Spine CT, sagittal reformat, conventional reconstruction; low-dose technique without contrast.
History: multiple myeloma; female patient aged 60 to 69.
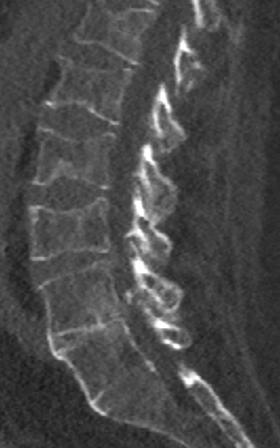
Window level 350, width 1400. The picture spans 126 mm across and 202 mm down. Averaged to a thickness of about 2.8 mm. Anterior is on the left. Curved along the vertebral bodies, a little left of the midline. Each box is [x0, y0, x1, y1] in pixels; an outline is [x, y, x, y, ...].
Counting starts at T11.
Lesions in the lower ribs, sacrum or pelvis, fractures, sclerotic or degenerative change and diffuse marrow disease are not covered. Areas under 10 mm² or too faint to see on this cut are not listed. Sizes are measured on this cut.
Vertebrae in view: T11 to L5.
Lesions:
17 mm lytic lesion, at [37, 212, 50, 248]. 13 mm lytic lesion, at [85, 219, 103, 244]. Lytic lesion, 19 mm, seen as 2 separate areas, of which the first was measured, [47, 279, 78, 320] and outline [94, 270, 98, 270, 101, 277, 96, 282, 88, 282, 84, 293, 80, 293, 77, 276]. Lytic lesion, 11 mm, at [121, 345, 141, 366].
Summary: four lytic lesions. The largest measures 19 mm.